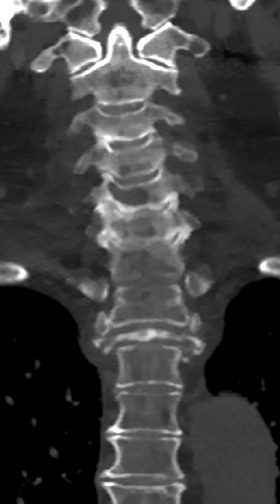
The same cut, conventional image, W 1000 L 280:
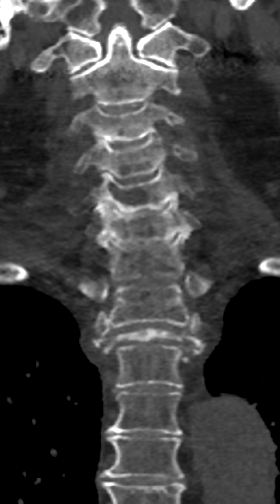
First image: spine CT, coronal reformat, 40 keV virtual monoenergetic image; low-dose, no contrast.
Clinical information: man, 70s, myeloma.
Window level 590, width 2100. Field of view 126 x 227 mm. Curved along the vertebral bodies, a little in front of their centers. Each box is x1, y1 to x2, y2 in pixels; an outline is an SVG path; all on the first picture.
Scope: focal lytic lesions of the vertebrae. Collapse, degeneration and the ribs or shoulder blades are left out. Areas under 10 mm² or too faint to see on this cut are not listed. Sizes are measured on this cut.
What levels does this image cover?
Levels shown: C1 to T6.
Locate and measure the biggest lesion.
Lytic lesion, 19 mm, outline M109 183H113L122 192H130L136 188H140L147 193L148 199L145 202L134 204L123 202L115 198L113 192L109 189Z.
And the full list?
Lytic lesion, 4 mm, at x1=62 y1=42 x2=69 y2=49.
Lytic lesion, 6 mm, at x1=109 y1=73 x2=119 y2=86.
Lytic lesion, 5 mm, at x1=120 y1=165 x2=129 y2=174.
Lytic lesion, 19 mm, outline M109 183H113L122 192H130L136 188H140L147 193L148 199L145 202L134 204L123 202L115 198L113 192L109 189Z.
Lytic lesion, 8 mm, at x1=161 y1=407 x2=169 y2=424.